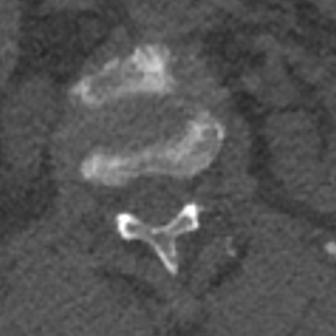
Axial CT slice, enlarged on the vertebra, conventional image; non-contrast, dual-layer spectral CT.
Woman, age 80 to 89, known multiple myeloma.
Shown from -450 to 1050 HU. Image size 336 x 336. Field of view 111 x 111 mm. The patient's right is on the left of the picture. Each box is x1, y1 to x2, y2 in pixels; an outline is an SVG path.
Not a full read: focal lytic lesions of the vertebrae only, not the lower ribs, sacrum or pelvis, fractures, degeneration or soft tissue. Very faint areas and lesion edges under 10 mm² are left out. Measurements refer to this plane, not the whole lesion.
Region: lumbar spine.
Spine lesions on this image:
No lytic lesion is recorded on this cut.